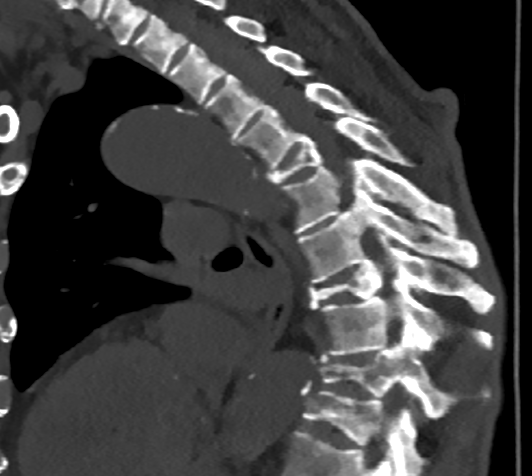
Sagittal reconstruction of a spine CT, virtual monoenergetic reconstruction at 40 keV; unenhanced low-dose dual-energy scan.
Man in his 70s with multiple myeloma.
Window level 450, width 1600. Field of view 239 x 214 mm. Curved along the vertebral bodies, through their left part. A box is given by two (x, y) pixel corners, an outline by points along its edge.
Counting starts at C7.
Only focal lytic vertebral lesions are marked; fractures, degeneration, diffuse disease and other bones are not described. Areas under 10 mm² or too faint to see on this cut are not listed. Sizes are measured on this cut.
Vertebrae in view: C7 to L1.
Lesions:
[{"label": "focal lytic lesion", "size": "5 by 4 mm", "location": "(108, 14)-(118, 22)"},
{"label": "focal lytic lesion", "size": "9 by 6 mm", "location": "(219, 96)-(233, 115)"},
{"label": "focal lytic lesion", "size": "7 by 5 mm", "location": "in 3 parts (size of the first), (379, 363)-(389, 375), (325, 372)-(346, 376) and (366, 374)-(376, 381)"},
{"label": "focal lytic lesion", "size": "11 by 7 mm", "location": "(310, 395)-(333, 409)"},
{"label": "focal lytic lesion", "size": "partly shown", "location": "(305, 466)-(330, 475)"}]